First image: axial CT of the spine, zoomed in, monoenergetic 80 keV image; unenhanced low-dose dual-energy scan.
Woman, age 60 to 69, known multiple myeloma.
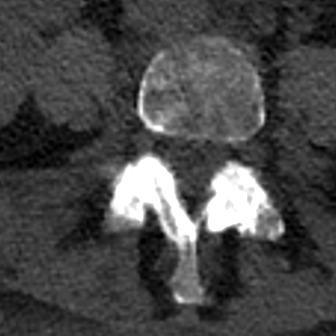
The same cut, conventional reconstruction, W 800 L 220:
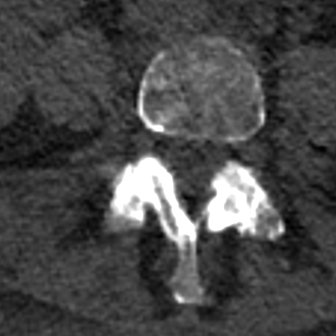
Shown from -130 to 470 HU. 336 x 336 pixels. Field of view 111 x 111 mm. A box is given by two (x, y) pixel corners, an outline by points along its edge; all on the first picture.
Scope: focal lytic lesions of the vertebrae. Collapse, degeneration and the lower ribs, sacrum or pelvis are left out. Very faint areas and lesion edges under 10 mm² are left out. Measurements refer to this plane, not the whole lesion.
Lumbar spine.
The vertebra's cross-section is at (126, 37)-(263, 302).
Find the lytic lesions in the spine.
| Label | Size on this cut | Position |
|---|---|---|
| focal lytic lesion | 9 mm | (144, 90)-(162, 115) |
| focal lytic lesion | 8 mm | (181, 114)-(201, 132) |
| focal lytic lesion | 9 mm | (185, 40)-(207, 59) |